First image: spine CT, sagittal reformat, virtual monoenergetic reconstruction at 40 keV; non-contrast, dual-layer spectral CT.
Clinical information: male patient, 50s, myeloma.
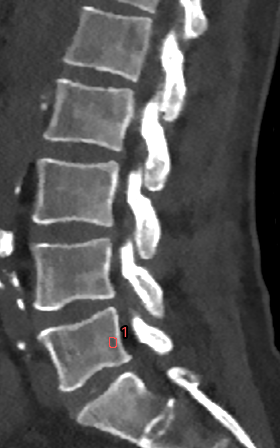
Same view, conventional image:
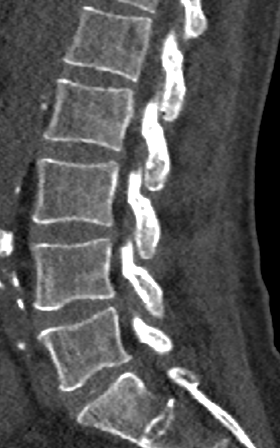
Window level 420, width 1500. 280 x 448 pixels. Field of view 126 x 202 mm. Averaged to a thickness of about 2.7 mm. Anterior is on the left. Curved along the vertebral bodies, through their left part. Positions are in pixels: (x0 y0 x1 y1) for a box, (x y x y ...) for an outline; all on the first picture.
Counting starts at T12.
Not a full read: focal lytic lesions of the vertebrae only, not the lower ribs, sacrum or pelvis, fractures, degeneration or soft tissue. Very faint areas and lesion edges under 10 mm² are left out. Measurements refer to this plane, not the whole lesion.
The image shows T12 to L5.
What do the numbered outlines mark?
1. 4 by 2 mm lytic lesion, at (110 338 115 346).